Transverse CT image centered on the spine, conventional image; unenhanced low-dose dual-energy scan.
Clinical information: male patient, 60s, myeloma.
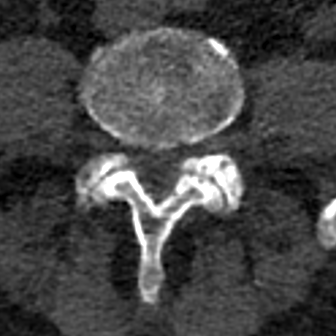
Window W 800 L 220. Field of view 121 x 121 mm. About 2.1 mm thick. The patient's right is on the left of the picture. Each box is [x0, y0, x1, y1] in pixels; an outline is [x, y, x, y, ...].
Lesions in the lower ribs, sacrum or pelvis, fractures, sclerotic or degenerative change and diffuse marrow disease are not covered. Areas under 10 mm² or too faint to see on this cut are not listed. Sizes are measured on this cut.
Lumbar spine.
Vertebra: [80, 28, 243, 301].
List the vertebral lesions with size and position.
- Osteolytic lesion, 7 x 6 mm, at [142, 218, 159, 233].